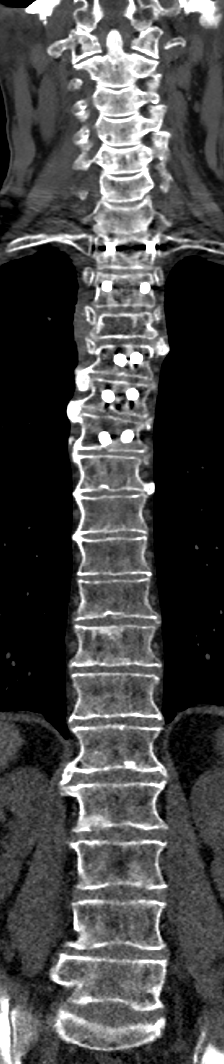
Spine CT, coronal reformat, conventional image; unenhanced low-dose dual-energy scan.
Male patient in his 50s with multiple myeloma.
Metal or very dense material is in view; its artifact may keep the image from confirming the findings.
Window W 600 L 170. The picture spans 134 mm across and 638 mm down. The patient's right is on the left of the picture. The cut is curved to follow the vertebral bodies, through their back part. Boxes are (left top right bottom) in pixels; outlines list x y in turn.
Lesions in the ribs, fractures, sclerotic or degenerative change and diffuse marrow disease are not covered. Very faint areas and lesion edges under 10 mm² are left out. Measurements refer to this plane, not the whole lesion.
Levels shown: C1 to L5.
Recorded lesions:
Lytic lesion, 5 mm, at (120 157 125 164). 7 mm lytic lesion, at (118 184 129 189). 7 mm lytic lesion, at (142 206 151 217). 25 mm lytic lesion, at (107 316 146 334). Lytic lesion, 6 mm, seen as 2 separate areas, of which the first was measured, (87 467 95 475) and (82 459 86 464). Lytic lesion, 8 mm, at (126 504 136 513). Lytic lesion, 12 mm, at (87 591 106 601). Lytic lesion, 10 mm, at (82 631 91 647). Lytic lesion, 5 mm, at (96 646 103 653). 13 mm lytic lesion, at (93 688 113 695). 8 mm lytic lesion, at (127 742 139 753). 9 mm lytic lesion, at (114 859 123 871). Lytic lesion, 5 mm, at (111 923 118 928). Lytic lesion, 18 mm, at (144 909 154 937).
Summary: 14 lytic lesions. Largest: 25 mm.